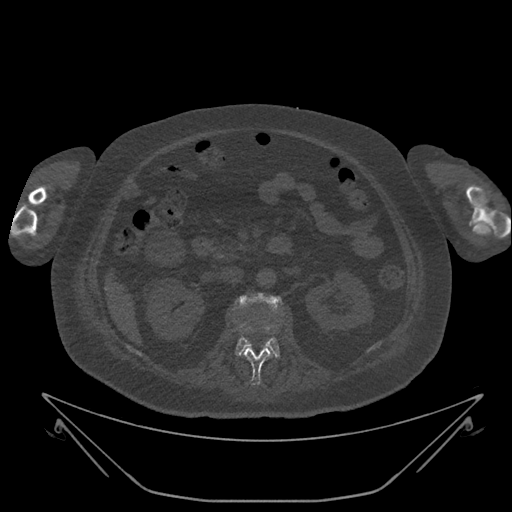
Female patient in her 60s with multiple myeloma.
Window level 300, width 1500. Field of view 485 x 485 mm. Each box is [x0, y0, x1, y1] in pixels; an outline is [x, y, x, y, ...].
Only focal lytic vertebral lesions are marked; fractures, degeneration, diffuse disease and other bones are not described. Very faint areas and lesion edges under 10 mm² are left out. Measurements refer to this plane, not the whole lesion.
CT, axial slice, full field of view, conventional image; low-dose, no contrast.
The slice lies in the lumbar spine.
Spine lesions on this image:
No lytic lesion is recorded on this cut.